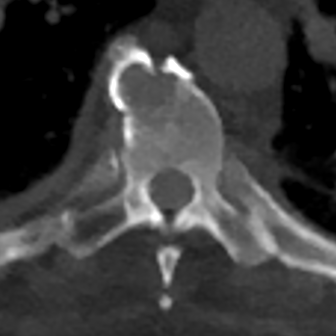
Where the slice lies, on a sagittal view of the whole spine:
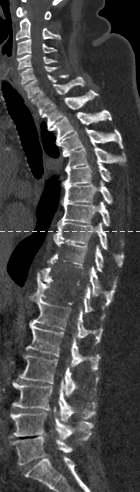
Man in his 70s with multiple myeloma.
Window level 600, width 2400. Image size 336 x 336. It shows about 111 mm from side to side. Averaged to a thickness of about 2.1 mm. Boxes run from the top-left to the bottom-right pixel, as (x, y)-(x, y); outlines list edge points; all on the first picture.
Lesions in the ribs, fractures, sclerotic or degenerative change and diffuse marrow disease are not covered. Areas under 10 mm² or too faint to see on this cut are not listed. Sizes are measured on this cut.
Top picture: transverse CT image centered on the spine, virtual monoenergetic reconstruction at 40 keV; low-dose, no contrast.
Levels in the slice: T7 and T8.
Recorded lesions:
18 by 14 mm focal osteolytic lesion, at (121, 64)-(176, 107).
Total: one focal osteolytic lesion.